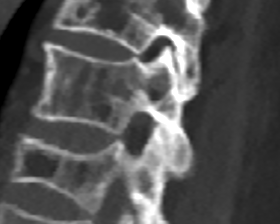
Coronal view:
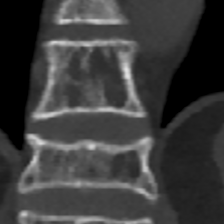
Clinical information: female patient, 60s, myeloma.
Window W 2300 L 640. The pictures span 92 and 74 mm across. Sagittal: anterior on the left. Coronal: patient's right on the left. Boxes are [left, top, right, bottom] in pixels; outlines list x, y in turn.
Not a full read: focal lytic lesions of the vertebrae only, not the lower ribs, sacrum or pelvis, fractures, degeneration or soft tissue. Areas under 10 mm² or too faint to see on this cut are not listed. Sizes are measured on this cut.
Spine CT, one level in sagittal and coronal reformats, monoenergetic 40 keV image; unenhanced low-dose dual-energy scan.
Region: thoracic and lumbar spine.
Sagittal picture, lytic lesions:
- Partly shown focal lytic lesion, at [92, 0, 133, 32].
- Partly shown focal lytic lesion, at [155, 0, 182, 25].
- 2.0 x 1.6 cm focal lytic lesion, outline [86, 63, 94, 69, 105, 68, 109, 82, 120, 85, 119, 94, 108, 90, 103, 92, 106, 103, 111, 107, 105, 121, 92, 115, 90, 102, 81, 105, 72, 114, 68, 113, 67, 98, 71, 95, 71, 85].
- 1.2 x 0.9 cm focal lytic lesion, in 2 parts (size of the first), [24, 150, 58, 176] and [72, 163, 89, 185].
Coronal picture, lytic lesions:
- 2.4 x 2.0 cm focal lytic lesion, outline [96, 47, 105, 55, 113, 50, 118, 59, 118, 68, 127, 92, 127, 98, 121, 107, 108, 102, 104, 91, 94, 84, 79, 83, 85, 98, 80, 105, 69, 105, 63, 94, 63, 87, 71, 79, 66, 69, 72, 54, 85, 49, 79, 65, 81, 70, 87, 72, 89, 56].
- 1.1 x 0.9 cm focal lytic lesion, at [110, 150, 139, 178].
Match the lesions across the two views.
The lesion at [67, 63, 120, 121] (sagittal) is the one at [63, 47, 127, 107] (coronal): 18 mm front to back, 21 mm side to side, 20 mm tall.